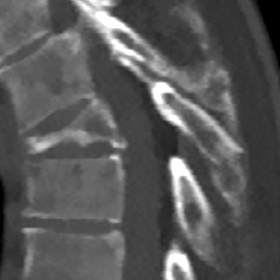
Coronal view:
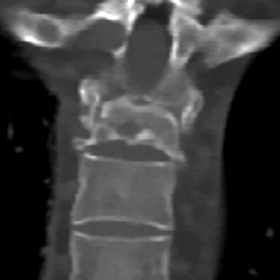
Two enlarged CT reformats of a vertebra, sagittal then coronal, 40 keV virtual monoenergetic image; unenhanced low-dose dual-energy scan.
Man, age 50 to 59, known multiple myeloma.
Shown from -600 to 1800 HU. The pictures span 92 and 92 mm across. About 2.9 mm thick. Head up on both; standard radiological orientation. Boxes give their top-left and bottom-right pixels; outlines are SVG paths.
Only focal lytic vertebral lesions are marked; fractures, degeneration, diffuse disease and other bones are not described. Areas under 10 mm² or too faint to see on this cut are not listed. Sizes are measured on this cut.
Region: thoracic spine.
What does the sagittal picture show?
Focal lytic lesion, 6 x 5 mm, at x1=48 y1=77 x2=65 y2=94. Focal lytic lesion, 8 x 5 mm, at x1=86 y1=119 x2=108 y2=134. 8 x 5 mm focal lytic lesion, at x1=66 y1=164 x2=82 y2=187.
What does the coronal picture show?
Focal lytic lesion, 14 x 8 mm, at x1=84 y1=21 x2=124 y2=47. 7 x 5 mm focal lytic lesion, at x1=119 y1=120 x2=139 y2=134. Partly visible focal lytic lesion, at x1=81 y1=248 x2=92 y2=279.
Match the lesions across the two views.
The lesion at x1=86 y1=119 x2=108 y2=134 (sagittal) is the one at x1=119 y1=120 x2=139 y2=134 (coronal): 7 mm front to back, 7 mm side to side, 5 mm tall.